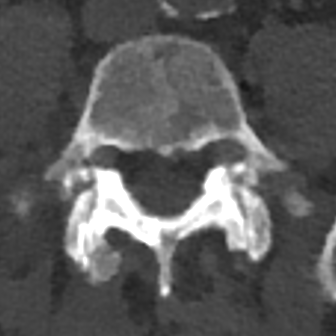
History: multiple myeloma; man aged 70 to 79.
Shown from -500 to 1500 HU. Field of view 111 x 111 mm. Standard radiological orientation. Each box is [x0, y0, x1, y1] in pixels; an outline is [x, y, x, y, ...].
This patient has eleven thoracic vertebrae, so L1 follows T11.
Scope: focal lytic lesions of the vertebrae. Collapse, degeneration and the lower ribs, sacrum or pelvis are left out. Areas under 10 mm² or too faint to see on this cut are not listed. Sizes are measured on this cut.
Axial CT slice, enlarged on the vertebra, virtual monoenergetic reconstruction at 40 keV; non-contrast, dual-layer spectral CT.
Lumbar spine.
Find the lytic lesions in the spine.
Focal osteolytic lesion, 8 x 4 mm, at [155, 42, 177, 58]. Focal osteolytic lesion, 10 x 8 mm, outline [185, 103, 194, 107, 195, 113, 201, 117, 201, 122, 188, 132, 177, 121, 170, 119, 170, 116, 180, 112, 182, 104].
Total: two focal osteolytic lesions. The largest measures 10 x 8 mm.